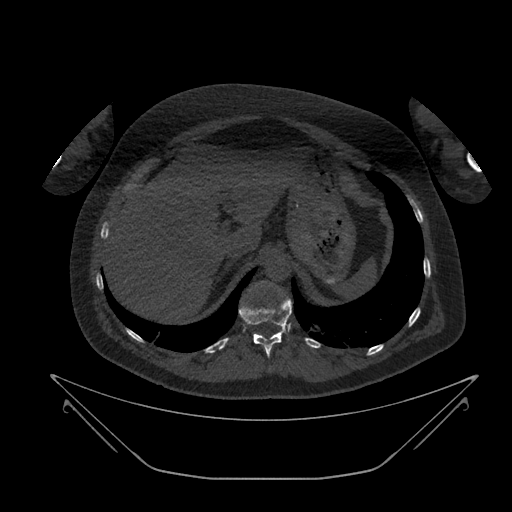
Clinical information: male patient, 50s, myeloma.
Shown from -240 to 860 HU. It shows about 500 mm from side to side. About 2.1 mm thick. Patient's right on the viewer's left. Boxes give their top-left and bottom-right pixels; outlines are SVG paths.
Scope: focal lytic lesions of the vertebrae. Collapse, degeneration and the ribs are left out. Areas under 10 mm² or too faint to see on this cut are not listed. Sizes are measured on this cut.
Axial CT slice of the trunk, conventional image; non-contrast, dual-layer spectral CT.
Thoracic spine.
Recorded lesions:
18 x 9 mm focal lytic lesion, at x1=272 y1=310 x2=288 y2=321.
In all, one focal lytic lesion on this image.